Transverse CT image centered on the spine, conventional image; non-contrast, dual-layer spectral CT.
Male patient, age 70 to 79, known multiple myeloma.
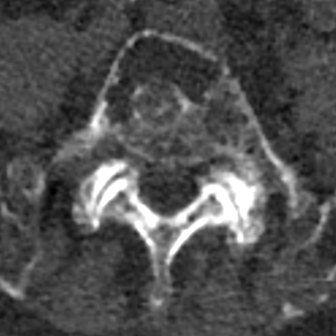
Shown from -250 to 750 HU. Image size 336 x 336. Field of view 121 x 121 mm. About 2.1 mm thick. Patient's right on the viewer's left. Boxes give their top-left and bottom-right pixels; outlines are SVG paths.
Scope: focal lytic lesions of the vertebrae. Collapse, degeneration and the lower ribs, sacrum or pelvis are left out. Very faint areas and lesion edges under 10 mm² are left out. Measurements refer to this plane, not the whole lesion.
Lumbar spine.
This is L5.
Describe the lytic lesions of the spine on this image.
43 x 27 mm osteolytic lesion, outline M152 37L197 53L216 64L220 73L200 101H193L172 83L168 90H152L146 82H138L129 97L128 119L114 120L107 91L121 78L118 66L138 40Z; attenuation near -60 HU. 8 x 6 mm osteolytic lesion, at x1=168 y1=140 x2=188 y2=155.
Total: two osteolytic lesions. Largest: 43 x 27 mm.